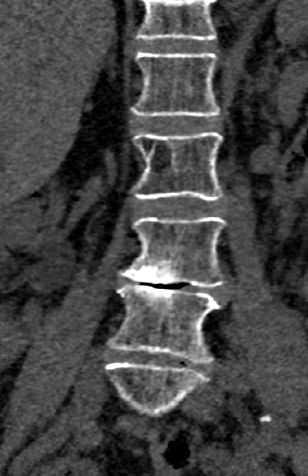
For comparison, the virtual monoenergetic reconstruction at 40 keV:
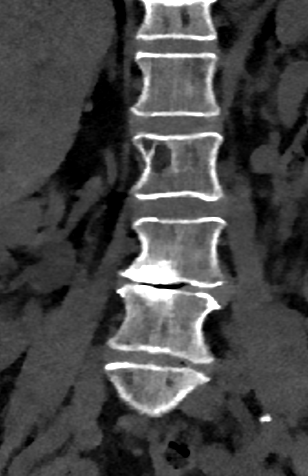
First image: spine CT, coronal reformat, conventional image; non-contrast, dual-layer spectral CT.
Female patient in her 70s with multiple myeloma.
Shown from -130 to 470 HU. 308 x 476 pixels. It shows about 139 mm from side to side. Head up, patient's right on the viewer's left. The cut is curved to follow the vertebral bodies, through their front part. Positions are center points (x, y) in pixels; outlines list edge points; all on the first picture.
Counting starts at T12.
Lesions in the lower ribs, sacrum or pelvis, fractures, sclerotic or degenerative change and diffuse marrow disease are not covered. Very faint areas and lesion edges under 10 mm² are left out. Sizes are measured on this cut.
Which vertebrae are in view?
Levels shown: T12 to L5.
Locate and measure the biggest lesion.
Focal lytic lesion, 1.6 x 0.9 cm, seen as 2 separate areas, of which the first was measured, center (160, 160) and center (147, 145).
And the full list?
Focal lytic lesion, 0.9 x 0.5 cm, at center (185, 17).
Focal lytic lesion, 1.6 x 0.9 cm, seen as 2 separate areas, of which the first was measured, center (160, 160) and center (147, 145).